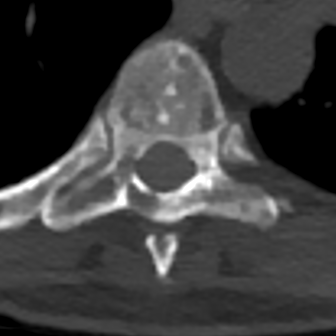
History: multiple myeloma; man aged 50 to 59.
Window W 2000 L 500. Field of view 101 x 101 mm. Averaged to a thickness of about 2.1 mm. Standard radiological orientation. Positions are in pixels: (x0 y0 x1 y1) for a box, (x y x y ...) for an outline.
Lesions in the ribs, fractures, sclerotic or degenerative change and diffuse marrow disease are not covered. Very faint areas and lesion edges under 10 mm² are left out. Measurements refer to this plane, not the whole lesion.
Spine CT, axial close-up, monoenergetic 40 keV image; unenhanced low-dose dual-energy scan.
Thoracic spine.
The slice cuts parts of T6 and T7.
The vertebra's cross-section is at (42 41 277 228).
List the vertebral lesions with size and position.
10 mm focal osteolytic lesion, at (200 99 217 130).
Total: one focal osteolytic lesion.